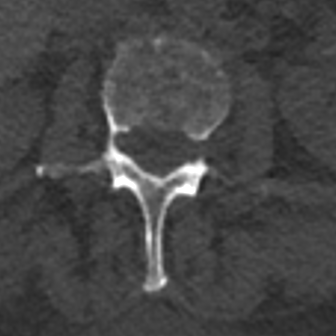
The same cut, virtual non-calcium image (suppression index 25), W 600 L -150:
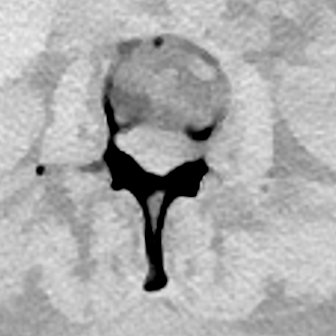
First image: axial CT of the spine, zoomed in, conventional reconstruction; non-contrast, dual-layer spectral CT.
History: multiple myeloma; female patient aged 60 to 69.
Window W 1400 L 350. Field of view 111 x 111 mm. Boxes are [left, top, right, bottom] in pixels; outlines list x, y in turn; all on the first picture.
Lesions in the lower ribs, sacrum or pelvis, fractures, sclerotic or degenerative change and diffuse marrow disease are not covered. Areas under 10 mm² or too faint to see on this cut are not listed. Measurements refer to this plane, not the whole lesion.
Lumbar spine.
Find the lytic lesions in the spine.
| Finding | Size | Location |
|---|---|---|
| osteolytic lesion | 0.5 x 0.4 cm | [164, 67, 177, 80] |